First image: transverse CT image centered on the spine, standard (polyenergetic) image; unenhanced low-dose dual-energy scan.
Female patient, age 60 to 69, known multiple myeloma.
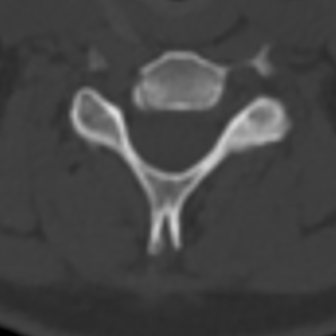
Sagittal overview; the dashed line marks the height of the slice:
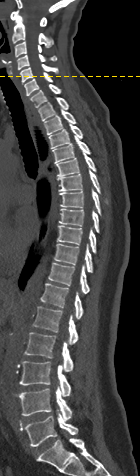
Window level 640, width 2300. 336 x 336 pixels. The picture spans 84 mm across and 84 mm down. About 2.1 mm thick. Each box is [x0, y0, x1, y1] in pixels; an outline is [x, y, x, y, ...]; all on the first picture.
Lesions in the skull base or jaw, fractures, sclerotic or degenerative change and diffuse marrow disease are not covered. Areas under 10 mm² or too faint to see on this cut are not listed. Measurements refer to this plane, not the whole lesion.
Levels in the slice: C5 and C6.
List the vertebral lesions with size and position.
No focal lytic lesion is marked on this image.